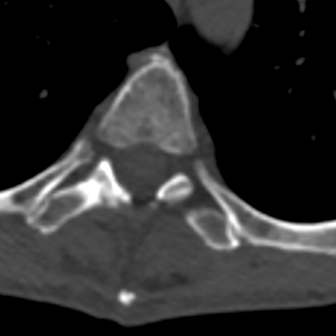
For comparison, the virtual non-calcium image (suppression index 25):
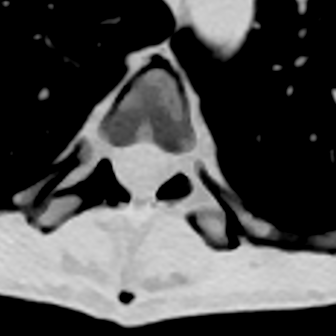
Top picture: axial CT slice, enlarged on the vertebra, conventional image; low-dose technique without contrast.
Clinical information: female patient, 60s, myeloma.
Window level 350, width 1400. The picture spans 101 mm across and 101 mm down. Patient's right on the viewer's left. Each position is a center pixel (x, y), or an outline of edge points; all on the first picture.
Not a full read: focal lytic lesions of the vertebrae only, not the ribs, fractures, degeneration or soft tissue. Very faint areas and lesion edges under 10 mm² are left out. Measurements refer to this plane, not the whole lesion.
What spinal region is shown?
Thoracic spine.
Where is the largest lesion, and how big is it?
No lytic lesion was outlined on this cut.